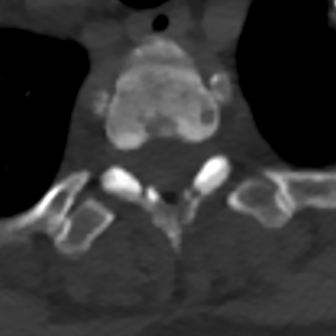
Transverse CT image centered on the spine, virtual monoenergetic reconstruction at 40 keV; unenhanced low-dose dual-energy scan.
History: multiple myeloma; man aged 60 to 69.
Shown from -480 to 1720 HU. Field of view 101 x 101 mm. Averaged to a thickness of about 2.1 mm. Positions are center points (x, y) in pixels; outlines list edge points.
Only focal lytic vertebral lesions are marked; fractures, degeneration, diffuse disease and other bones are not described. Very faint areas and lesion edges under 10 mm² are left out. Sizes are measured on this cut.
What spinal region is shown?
Region: thoracic spine.
Levels in the slice: T1, T2 and T3.
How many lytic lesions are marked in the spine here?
Two lytic lesions.
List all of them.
Lytic lesion, 9 mm, outline (159, 115) (172, 120) (173, 125) (162, 126) (156, 132) (147, 132) (146, 124) (150, 120) (156, 120).
Lytic lesion, 5 mm, at center (207, 116).